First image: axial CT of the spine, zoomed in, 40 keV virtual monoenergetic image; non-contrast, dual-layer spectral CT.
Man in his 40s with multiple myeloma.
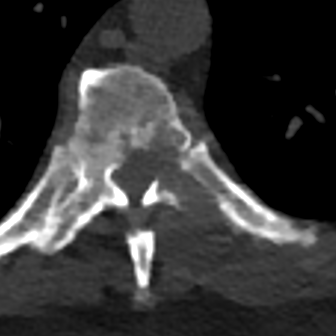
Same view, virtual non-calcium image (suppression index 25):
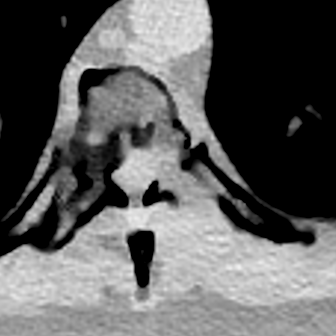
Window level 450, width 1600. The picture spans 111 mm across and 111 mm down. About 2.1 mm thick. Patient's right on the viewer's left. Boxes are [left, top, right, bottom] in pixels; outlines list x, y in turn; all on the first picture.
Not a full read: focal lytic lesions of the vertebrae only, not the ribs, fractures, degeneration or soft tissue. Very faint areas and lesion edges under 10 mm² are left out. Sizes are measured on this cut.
The slice lies in the thoracic spine.
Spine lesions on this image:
Osteolytic lesion, 6 x 4 mm, at [84, 131, 101, 144]. 24 x 15 mm osteolytic lesion, outline [160, 125, 163, 127, 163, 137, 167, 140, 164, 144, 174, 146, 178, 154, 175, 159, 178, 166, 175, 170, 175, 181, 170, 189, 161, 187, 161, 168, 156, 160, 129, 159, 123, 138, 126, 134, 129, 148, 147, 151].
Summary: two osteolytic lesions. Largest: 24 x 15 mm.